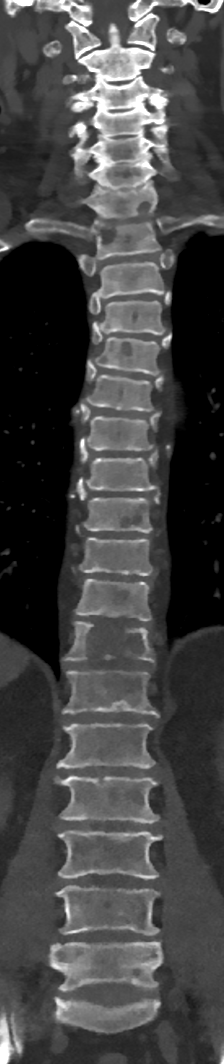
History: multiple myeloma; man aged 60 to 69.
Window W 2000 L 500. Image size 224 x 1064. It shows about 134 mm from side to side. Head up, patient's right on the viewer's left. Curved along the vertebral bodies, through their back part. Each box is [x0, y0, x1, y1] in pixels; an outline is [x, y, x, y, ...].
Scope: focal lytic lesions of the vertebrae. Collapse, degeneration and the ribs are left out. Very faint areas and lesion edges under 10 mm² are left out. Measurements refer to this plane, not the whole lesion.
Coronal reconstruction of a spine CT, virtual monoenergetic reconstruction at 40 keV; low-dose technique without contrast.
The image shows C1 to L5.
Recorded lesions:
| Label | Size on this cut | Position |
|---|---|---|
| focal lytic lesion | 9 x 4 mm | [116, 171, 130, 177] |
| focal lytic lesion | 9 x 7 mm | [136, 201, 150, 214] |
| focal lytic lesion | 13 x 9 mm | [96, 228, 116, 243] |
| focal lytic lesion | 10 x 7 mm | [120, 341, 132, 355] |
| focal lytic lesion | 15 x 9 mm | [120, 510, 142, 527] |
| focal lytic lesion | 6 x 4 mm | [117, 591, 125, 598] |
| focal lytic lesion | 36 x 20 mm | outline [105, 625, 123, 629, 125, 633, 140, 633, 143, 652, 133, 653, 129, 648, 126, 648, 120, 656, 105, 653, 98, 658, 87, 657, 86, 634, 91, 627] |
| focal lytic lesion | 8 x 7 mm | [131, 677, 142, 689] |
| focal lytic lesion | 15 x 12 mm | [123, 784, 143, 808] |
| focal lytic lesion | 6 x 5 mm | [137, 913, 145, 922] |
| focal lytic lesion | 4 x 3 mm | [133, 970, 138, 975] |